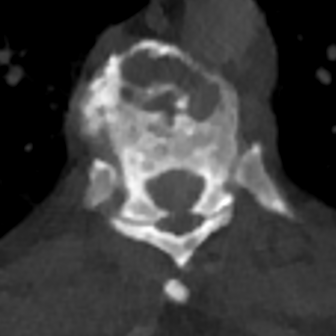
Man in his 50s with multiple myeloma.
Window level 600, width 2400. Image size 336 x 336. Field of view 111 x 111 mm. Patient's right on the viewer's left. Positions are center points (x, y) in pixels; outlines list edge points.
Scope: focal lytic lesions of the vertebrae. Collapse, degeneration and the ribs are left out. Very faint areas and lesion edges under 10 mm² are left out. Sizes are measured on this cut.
Axial CT slice, enlarged on the vertebra, virtual monoenergetic reconstruction at 40 keV; low-dose technique without contrast.
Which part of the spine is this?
The slice lies in the thoracic spine.
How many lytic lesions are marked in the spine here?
One lytic lesion.
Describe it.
Lytic lesion, 3.4 x 1.5 cm, seen as 3 separate areas, of which the first was measured, outline (137, 52) (146, 52) (151, 58) (179, 58) (208, 84) (218, 85) (218, 103) (212, 112) (202, 119) (191, 116) (189, 94) (171, 80) (157, 80) (146, 86) (131, 83) (122, 70), center (161, 104) and center (127, 92).